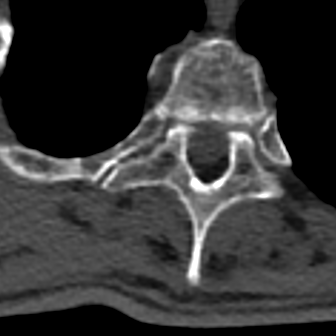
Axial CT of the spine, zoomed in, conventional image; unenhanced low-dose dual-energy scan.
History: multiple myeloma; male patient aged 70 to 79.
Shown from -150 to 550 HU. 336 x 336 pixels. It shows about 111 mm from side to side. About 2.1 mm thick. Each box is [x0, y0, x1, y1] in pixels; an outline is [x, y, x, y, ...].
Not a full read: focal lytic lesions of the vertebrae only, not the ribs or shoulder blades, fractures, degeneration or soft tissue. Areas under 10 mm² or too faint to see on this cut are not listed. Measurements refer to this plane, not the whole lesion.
Thoracic spine.
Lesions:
No lytic lesion is recorded on this cut.